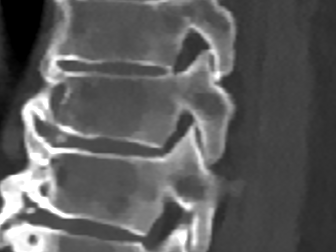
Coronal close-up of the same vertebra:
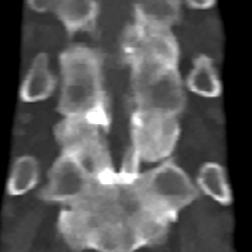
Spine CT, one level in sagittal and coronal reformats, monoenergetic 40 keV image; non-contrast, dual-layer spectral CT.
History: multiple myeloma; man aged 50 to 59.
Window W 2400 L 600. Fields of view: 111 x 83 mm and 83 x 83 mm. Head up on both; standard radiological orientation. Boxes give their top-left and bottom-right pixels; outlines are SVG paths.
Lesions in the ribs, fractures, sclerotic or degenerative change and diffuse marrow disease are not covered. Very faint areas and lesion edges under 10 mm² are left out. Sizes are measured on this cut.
The pictures show the thoracic spine.
Centered on T10. Neighbors in view: T9, T11 and T12.
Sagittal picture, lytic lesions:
| Finding | Size | Location |
|---|---|---|
| lytic lesion | 10 x 5 mm | x1=70 y1=7 x2=85 y2=36 |
| lytic lesion | 8 x 4 mm | x1=196 y1=93 x2=216 y2=107 |
| lytic lesion | 8 x 5 mm | x1=107 y1=197 x2=128 y2=212 |
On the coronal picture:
| Label | Size on this cut | Position |
|---|---|---|
| lytic lesion | 4 x 4 mm | x1=72 y1=86 x2=84 y2=97 |
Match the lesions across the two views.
The lesion at x1=196 y1=93 x2=216 y2=107 (sagittal) is the one at x1=72 y1=86 x2=84 y2=97 (coronal): 7 mm front to back, 4 mm side to side, 5 mm tall.